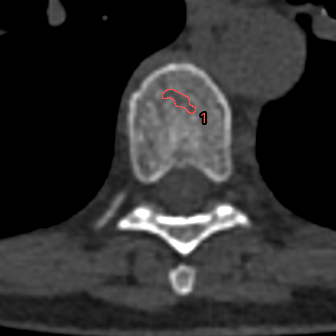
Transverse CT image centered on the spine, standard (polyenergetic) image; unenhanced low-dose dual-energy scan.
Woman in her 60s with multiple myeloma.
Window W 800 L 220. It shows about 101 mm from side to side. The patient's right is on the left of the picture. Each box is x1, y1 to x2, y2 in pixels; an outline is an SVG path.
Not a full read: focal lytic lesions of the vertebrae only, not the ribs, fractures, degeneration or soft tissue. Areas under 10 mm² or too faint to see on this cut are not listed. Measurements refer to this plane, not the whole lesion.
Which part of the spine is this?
Thoracic spine.
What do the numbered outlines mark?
1. 11 x 4 mm focal osteolytic lesion, at x1=163 y1=90 x2=194 y2=112.